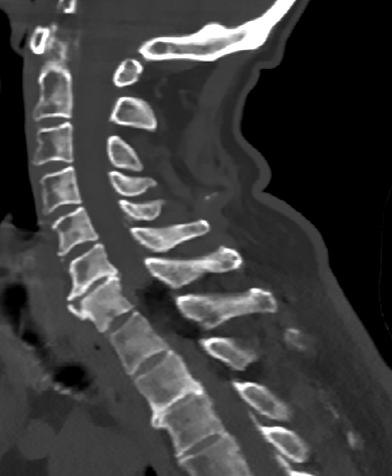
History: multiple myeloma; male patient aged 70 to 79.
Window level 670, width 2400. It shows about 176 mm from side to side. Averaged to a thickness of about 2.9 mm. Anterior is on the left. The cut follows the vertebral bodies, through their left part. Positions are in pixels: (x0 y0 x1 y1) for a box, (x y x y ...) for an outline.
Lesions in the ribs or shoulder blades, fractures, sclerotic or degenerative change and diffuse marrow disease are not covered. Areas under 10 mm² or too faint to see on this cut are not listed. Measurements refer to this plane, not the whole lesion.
Spine CT, sagittal reformat, monoenergetic 40 keV image; low-dose technique without contrast.
Levels shown: C1 to T5.
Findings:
10 x 6 mm lytic lesion, at (44 73 56 92).
12 x 6 mm lytic lesion, at (41 132 54 157).
6 x 3 mm lytic lesion, in 2 parts (size of the first), (48 193 55 206) and (46 179 51 191).
7 x 4 mm lytic lesion, at (59 218 71 230).
9 x 4 mm lytic lesion, at (77 261 86 279).
Partly shown lytic lesion, at (192 455 207 475).